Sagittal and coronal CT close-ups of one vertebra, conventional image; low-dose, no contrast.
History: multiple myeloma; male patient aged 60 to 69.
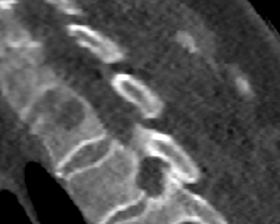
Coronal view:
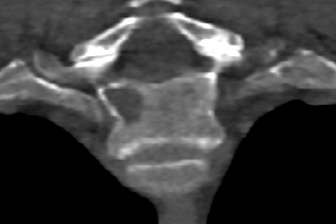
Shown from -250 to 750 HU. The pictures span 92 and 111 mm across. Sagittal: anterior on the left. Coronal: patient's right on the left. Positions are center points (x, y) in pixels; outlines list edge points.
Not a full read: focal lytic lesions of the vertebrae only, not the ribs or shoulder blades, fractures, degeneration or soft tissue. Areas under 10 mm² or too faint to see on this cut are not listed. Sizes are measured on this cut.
The pictures show the cervical and thoracic spine.
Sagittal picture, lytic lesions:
| Label | Size on this cut | Position |
|---|---|---|
| lytic lesion | 12 x 9 mm | center (65, 115) |
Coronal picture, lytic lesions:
| Label | Size on this cut | Position |
|---|---|---|
| lytic lesion | 15 x 10 mm | center (123, 104) |
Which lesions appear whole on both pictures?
The lesion at center (65, 115) (sagittal) is the one at center (123, 104) (coronal).